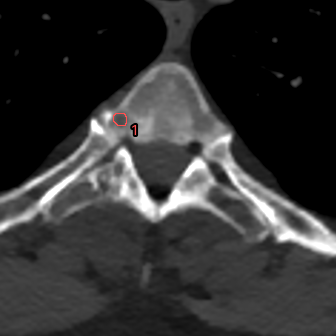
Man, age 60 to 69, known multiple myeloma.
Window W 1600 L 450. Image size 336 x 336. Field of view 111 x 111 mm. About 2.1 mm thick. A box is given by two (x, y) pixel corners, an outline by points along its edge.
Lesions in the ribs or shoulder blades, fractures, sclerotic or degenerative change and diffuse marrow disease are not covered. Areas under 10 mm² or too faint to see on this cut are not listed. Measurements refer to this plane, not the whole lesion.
Axial CT slice, enlarged on the vertebra, 40 keV virtual monoenergetic image; unenhanced low-dose dual-energy scan.
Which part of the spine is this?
Thoracic spine.
The slice cuts parts of T3 and T4.
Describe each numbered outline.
1. Osteolytic lesion, 4 x 3 mm, at (114, 114)-(125, 124).